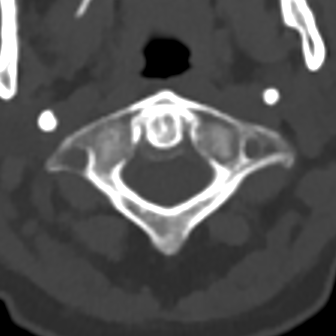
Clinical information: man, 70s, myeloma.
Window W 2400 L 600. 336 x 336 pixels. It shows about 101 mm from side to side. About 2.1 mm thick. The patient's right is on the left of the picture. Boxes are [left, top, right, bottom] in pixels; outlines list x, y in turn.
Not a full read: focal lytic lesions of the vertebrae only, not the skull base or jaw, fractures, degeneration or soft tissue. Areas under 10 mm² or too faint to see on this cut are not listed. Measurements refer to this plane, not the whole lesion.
Transverse CT image centered on the spine, virtual monoenergetic reconstruction at 40 keV; low-dose, no contrast.
The slice cuts parts of C1 and C2.
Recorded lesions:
No focal lytic lesion is marked on this image.